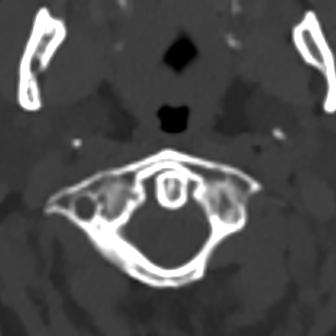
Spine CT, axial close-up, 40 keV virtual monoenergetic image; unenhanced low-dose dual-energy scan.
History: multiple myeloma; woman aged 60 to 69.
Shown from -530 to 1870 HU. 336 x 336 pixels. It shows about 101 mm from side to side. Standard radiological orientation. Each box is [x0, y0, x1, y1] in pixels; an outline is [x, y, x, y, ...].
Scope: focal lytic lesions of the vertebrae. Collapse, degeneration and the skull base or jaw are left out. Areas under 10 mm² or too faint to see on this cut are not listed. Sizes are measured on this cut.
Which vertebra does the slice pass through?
The slice cuts parts of C1 and C2.
Vertebra: [46, 149, 259, 285].
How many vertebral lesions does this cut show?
No lytic lesion was outlined on this cut.